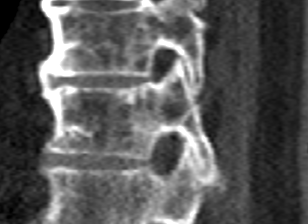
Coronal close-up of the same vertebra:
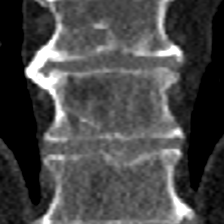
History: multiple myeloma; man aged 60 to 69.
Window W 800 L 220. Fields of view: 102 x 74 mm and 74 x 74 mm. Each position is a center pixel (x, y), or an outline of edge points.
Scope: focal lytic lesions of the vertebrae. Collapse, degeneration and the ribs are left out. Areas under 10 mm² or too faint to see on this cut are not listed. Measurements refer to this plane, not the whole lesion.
Two enlarged CT reformats of a vertebra, sagittal then coronal, monoenergetic 80 keV image; non-contrast, dual-layer spectral CT.
The pictures show the thoracic spine.
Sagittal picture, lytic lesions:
9 by 5 mm osteolytic lesion, at center (95, 106).
6 by 4 mm osteolytic lesion, at center (172, 112).
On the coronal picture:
- Partly shown osteolytic lesion, at center (108, 19).
- 10 by 6 mm osteolytic lesion, at center (76, 87).
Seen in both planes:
The lesion at center (95, 106) (sagittal) is the one at center (76, 87) (coronal): 7 mm front to back, 7 mm side to side, 8 mm tall.